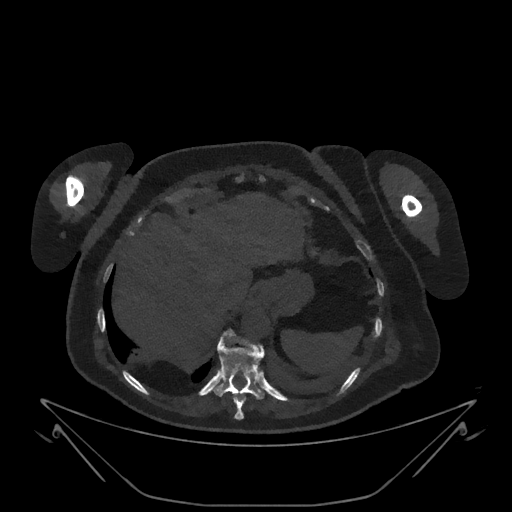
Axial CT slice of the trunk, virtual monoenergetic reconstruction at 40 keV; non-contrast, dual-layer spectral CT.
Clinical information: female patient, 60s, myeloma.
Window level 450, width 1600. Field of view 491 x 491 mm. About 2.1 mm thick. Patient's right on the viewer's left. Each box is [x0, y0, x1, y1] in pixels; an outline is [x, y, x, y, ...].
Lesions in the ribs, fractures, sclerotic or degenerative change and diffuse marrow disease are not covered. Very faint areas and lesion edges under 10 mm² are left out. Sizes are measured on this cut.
Thoracic spine.
Vertebra: [214, 338, 264, 398].
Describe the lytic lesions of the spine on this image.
9 x 8 mm focal lytic lesion, in 2 parts (size of the first), [247, 356, 254, 364] and [250, 372, 254, 383].